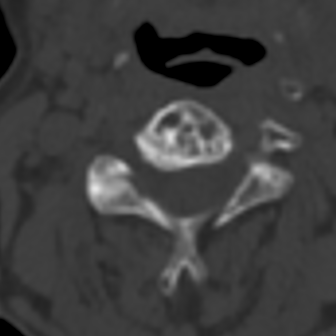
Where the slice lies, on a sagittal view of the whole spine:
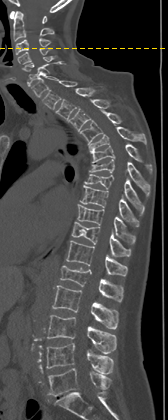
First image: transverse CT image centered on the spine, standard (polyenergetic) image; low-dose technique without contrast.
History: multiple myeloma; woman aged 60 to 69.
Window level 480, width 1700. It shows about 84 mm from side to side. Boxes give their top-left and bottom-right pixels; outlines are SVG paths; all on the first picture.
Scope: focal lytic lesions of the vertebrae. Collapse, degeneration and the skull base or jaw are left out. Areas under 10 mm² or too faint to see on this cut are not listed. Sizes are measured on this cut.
The slice cuts parts of C3 and C4.
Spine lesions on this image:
[{"label": "focal osteolytic lesion", "size": "5 x 3 mm", "location": "x1=161 y1=114 x2=179 y2=127"},
{"label": "focal osteolytic lesion", "size": "4 x 4 mm", "location": "x1=200 y1=122 x2=214 y2=139"}]